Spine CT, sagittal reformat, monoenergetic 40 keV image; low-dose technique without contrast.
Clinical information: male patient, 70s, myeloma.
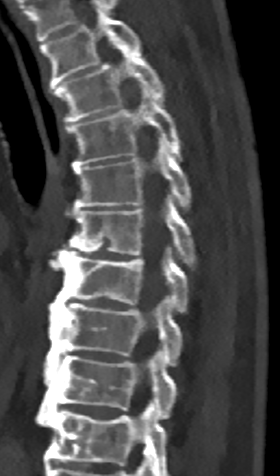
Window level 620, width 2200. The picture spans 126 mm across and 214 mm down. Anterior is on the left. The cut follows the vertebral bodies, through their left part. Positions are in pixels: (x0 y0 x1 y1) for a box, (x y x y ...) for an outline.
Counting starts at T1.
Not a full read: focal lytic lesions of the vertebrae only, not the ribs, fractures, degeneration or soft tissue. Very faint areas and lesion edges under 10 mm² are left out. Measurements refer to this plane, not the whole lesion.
Vertebrae in view: T1 to T11.
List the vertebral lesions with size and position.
| Label | Size on this cut | Position |
|---|---|---|
| lytic lesion | partly shown | (35 0 49 11) |
| lytic lesion | 10 x 6 mm | (87 216 101 234) |
| lytic lesion | 6 x 3 mm | (111 218 122 225) |
| lytic lesion | 6 x 3 mm | (109 432 115 444) |